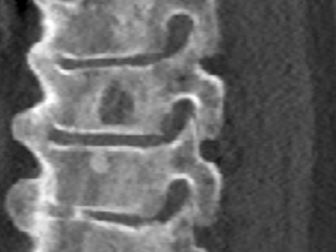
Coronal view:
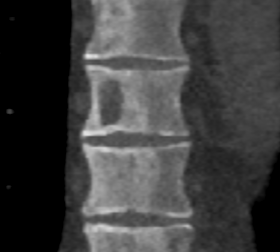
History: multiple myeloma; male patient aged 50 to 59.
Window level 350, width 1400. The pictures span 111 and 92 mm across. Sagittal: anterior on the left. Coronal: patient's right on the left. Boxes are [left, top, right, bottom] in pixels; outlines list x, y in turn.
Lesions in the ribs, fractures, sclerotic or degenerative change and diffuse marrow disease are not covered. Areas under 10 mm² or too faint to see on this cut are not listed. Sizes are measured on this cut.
Two enlarged CT reformats of a vertebra, sagittal then coronal, standard (polyenergetic) image; low-dose technique without contrast.
Thoracic spine.
The pictures are centered on T7. Also in view: T6, T8 and T9.
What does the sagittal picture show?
- Focal osteolytic lesion, 6 x 3 mm, at [96, 34, 109, 47].
- Focal osteolytic lesion, 14 x 9 mm, at [102, 81, 130, 123].
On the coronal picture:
- Focal osteolytic lesion, 15 x 7 mm, at [101, 80, 123, 124].
- Focal osteolytic lesion, partly visible, at [169, 238, 180, 251].
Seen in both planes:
Sagittal [102, 81, 130, 123] matches coronal [101, 80, 123, 124]; AP 9 mm, transverse 7 mm, craniocaudal 15 mm.